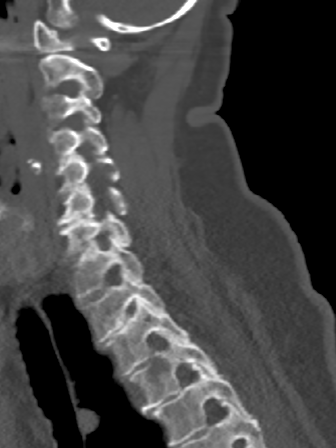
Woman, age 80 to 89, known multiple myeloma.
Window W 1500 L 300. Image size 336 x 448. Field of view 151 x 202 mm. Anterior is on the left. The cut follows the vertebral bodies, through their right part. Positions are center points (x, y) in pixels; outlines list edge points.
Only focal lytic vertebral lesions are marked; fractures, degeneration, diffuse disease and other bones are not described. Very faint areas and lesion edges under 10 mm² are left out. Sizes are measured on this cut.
Sagittal CT reformat of the spine, conventional image; low-dose, no contrast.
Levels shown: C1 to T6.
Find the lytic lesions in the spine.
- Focal lytic lesion, 11 mm, at center (157, 369).